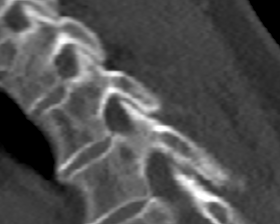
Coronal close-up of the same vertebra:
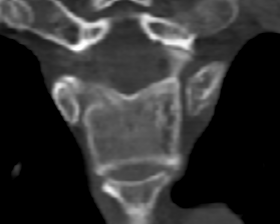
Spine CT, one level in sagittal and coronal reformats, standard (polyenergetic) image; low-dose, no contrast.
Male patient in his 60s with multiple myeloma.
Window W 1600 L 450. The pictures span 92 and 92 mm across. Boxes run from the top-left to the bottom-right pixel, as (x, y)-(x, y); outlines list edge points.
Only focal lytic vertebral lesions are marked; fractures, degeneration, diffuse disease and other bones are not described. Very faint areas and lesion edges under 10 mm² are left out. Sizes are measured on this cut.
The pictures show the thoracic spine.
Centered on T3. Neighbors in view: T1, T2, T4 and T5.
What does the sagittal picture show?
- 14 by 5 mm lytic lesion, in 2 parts (size of the first), outline (56, 110) (62, 111) (69, 120) (75, 138) (74, 149) (67, 145) (61, 134) (63, 128) (52, 116) and (67, 97)-(82, 113).
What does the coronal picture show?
- 16 by 3 mm lytic lesion, at (162, 102)-(172, 150).